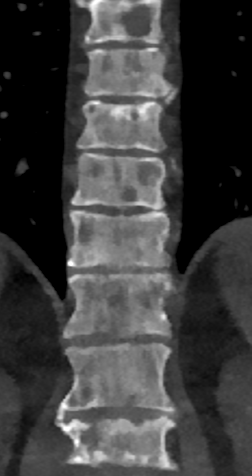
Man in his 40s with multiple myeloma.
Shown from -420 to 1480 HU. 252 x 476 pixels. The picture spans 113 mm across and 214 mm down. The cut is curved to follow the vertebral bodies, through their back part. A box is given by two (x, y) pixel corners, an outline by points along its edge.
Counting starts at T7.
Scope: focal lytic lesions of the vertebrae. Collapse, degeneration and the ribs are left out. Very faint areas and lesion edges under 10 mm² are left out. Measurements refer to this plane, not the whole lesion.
Coronal CT reformat of the spine, virtual monoenergetic reconstruction at 40 keV; unenhanced low-dose dual-energy scan.
The image shows T7 to L2.
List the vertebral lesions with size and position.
Osteolytic lesion, 15 x 13 mm, outline (134, 7) (146, 7) (149, 9) (149, 31) (140, 36) (129, 34) (126, 30) (126, 26) (120, 21) (122, 14) (131, 11). 8 x 5 mm osteolytic lesion, at (127, 58)-(142, 71). 5 x 3 mm osteolytic lesion, at (131, 110)-(137, 119). Osteolytic lesion, 6 x 5 mm, at (88, 163)-(99, 176). 7 x 6 mm osteolytic lesion, at (122, 188)-(136, 200). 10 x 6 mm osteolytic lesion, at (137, 163)-(149, 184). Osteolytic lesion, 12 x 7 mm, at (78, 217)-(93, 242). 6 x 5 mm osteolytic lesion, at (81, 387)-(93, 398). 10 x 8 mm osteolytic lesion, at (81, 427)-(99, 448).
In all, nine osteolytic lesions on this image. The largest measures 15 x 13 mm.